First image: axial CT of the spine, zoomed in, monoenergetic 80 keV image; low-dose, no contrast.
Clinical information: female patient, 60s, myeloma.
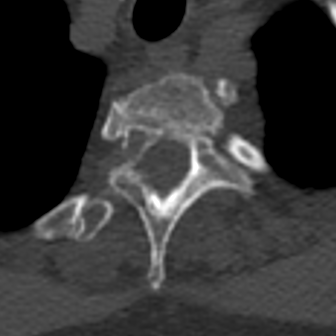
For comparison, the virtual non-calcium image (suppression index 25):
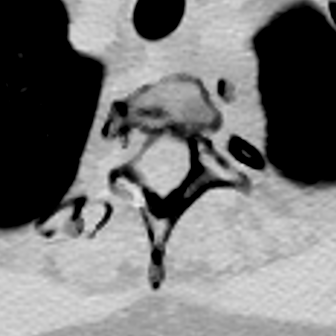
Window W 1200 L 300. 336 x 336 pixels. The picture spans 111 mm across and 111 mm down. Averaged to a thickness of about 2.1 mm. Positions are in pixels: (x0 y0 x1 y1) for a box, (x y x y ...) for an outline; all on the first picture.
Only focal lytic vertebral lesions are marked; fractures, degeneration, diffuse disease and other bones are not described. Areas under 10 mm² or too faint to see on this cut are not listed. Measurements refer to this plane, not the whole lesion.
Region: thoracic spine.
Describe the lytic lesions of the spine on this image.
Focal lytic lesion, 9 mm, at (128 131 144 156).